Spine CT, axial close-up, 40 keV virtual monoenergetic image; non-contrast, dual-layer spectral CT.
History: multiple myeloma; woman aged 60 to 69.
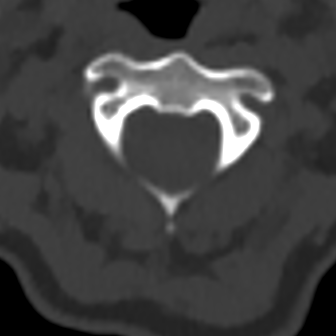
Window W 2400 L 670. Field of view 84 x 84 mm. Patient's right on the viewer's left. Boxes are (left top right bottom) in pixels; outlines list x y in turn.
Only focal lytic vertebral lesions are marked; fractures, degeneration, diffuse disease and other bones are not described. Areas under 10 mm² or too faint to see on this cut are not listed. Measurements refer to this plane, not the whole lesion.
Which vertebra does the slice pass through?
The slice passes through C2.
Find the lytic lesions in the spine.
No focal lytic lesion is marked on this image.